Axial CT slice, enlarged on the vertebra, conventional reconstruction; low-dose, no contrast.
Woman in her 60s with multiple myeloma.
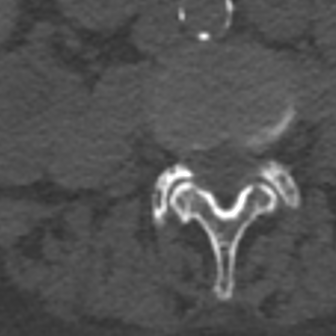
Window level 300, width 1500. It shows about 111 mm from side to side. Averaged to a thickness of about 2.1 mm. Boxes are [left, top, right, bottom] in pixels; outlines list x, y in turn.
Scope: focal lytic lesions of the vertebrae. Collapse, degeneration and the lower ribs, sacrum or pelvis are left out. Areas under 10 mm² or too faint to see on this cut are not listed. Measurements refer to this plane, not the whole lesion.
The slice lies in the lumbar spine.
The slice cuts parts of L3 and L4.
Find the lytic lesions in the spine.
No lytic lesion is recorded on this cut.